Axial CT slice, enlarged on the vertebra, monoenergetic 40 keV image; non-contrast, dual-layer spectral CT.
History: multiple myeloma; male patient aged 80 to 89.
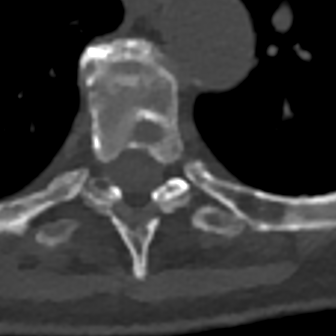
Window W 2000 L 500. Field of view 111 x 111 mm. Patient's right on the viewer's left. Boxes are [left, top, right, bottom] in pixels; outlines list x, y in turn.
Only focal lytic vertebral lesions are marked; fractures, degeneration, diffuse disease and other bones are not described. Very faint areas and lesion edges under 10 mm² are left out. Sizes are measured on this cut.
Region: thoracic spine.
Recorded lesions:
Lytic lesion, 10 x 7 mm, at [133, 121, 162, 141].
Total: one lytic lesion.